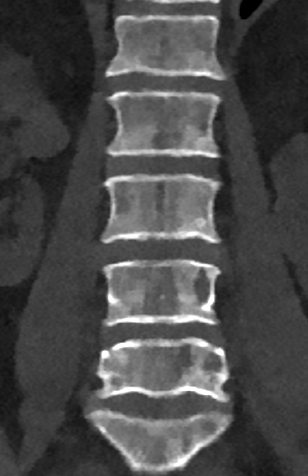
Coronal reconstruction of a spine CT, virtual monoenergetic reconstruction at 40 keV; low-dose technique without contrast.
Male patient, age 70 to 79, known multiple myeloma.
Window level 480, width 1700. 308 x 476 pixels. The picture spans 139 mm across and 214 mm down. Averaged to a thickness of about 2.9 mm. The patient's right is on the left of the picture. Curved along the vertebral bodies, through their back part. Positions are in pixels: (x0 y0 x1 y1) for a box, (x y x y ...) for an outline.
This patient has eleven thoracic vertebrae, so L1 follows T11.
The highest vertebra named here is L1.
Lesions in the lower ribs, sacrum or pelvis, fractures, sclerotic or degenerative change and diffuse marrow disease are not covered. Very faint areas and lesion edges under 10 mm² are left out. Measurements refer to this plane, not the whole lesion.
Levels shown: L1 to L5.
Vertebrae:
L1: (108 17 222 78)
L2: (108 91 218 156)
L3: (102 174 219 241)
L4: (103 260 220 324)
L5: (97 338 229 400)
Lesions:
| Label | Size on this cut | Position |
|---|---|---|
| osteolytic lesion | 15 by 7 mm | (195 269 209 301) |
| osteolytic lesion | 14 by 8 mm | (174 345 192 373) |
| osteolytic lesion | 8 by 7 mm | (204 355 220 371) |